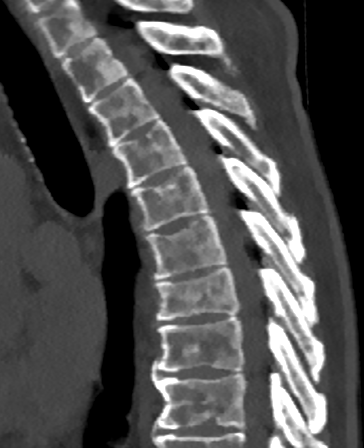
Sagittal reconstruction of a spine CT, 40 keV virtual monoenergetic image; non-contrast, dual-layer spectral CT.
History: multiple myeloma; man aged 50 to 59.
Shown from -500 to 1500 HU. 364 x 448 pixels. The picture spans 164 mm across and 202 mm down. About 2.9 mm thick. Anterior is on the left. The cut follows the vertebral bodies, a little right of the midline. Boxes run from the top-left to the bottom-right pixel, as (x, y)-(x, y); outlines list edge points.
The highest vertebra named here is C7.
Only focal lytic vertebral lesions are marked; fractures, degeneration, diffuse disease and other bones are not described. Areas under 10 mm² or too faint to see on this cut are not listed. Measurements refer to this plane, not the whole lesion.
Levels shown: C7 to T10.
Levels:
C7: (26, 0)-(52, 11)
T1: (38, 0)-(191, 55)
T2: (62, 21)-(221, 102)
T3: (89, 64)-(251, 145)
T4: (112, 110)-(278, 186)
T5: (132, 155)-(304, 261)
T6: (147, 210)-(316, 324)
T7: (157, 266)-(323, 379)
T8: (152, 317)-(325, 431)
T9: (153, 373)-(327, 447)
T10: (154, 432)-(282, 447)
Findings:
| Label | Size on this cut | Position |
|---|---|---|
| focal osteolytic lesion | 1.4 x 0.8 cm | outline (52, 18) (65, 19) (65, 27) (67, 30) (62, 36) (62, 40) (65, 43) (62, 47) (57, 46) (57, 42) (49, 29) (49, 21) |
| focal osteolytic lesion | 1.7 x 1.3 cm | outline (87, 56) (96, 56) (99, 59) (96, 65) (92, 67) (100, 76) (94, 79) (94, 89) (92, 91) (87, 91) (86, 87) (77, 80) (71, 64) (74, 58) (85, 58) |
| focal osteolytic lesion | 1.3 x 0.8 cm | in 2 parts (size of the first), outline (130, 114) (134, 116) (135, 121) (130, 128) (123, 128) (120, 135) (115, 137) (112, 132) (112, 122) (116, 121) (117, 117) (122, 117) (125, 119) (123, 124) (126, 125) and (110, 98)-(125, 106) |
| focal osteolytic lesion | 1.3 x 0.8 cm | outline (127, 150) (134, 152) (136, 157) (147, 163) (149, 169) (145, 173) (136, 176) (131, 161) (127, 156) (129, 154) |
| focal osteolytic lesion | 0.6 x 0.5 cm | in 3 parts (size of the first), (173, 201)-(183, 212), (179, 177)-(187, 192) and (190, 202)-(198, 210) |
| focal osteolytic lesion | 0.6 x 0.3 cm | (165, 257)-(172, 270) |
| focal osteolytic lesion | 1.3 x 1.0 cm | outline (199, 238) (198, 243) (192, 247) (189, 244) (185, 246) (197, 255) (197, 262) (195, 264) (187, 264) (184, 260) (184, 256) (178, 249) (178, 242) (190, 241) (192, 243) |
| focal osteolytic lesion | 0.5 x 0.4 cm | (167, 297)-(176, 306) |
| focal osteolytic lesion | 0.6 x 0.2 cm | (197, 294)-(206, 304) |
| focal osteolytic lesion | 1.7 x 1.2 cm | in 2 parts (size of the first), outline (213, 332) (227, 338) (232, 354) (228, 354) (223, 347) (220, 347) (215, 352) (214, 359) (210, 361) (197, 360) (203, 355) (200, 345) (201, 342) (207, 339) (210, 333) and outline (168, 333) (184, 333) (194, 337) (193, 342) (187, 343) (181, 347) (182, 364) (179, 360) (172, 359) (171, 349) (173, 345) (167, 342) |
| focal osteolytic lesion | 1.9 x 0.9 cm | in 2 parts (size of the first), outline (198, 393) (201, 393) (204, 396) (202, 402) (204, 405) (211, 405) (211, 402) (223, 393) (231, 393) (231, 402) (224, 407) (214, 406) (206, 408) (201, 412) (195, 412) (193, 405) and (176, 405)-(187, 424) |
| focal osteolytic lesion | partly shown | in 2 parts, (167, 442)-(204, 447) and (218, 440)-(242, 447) |